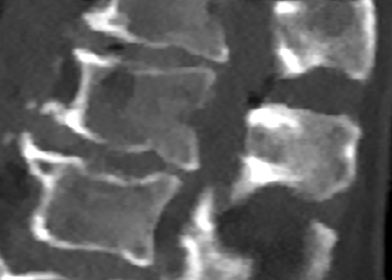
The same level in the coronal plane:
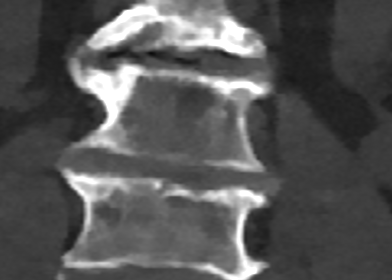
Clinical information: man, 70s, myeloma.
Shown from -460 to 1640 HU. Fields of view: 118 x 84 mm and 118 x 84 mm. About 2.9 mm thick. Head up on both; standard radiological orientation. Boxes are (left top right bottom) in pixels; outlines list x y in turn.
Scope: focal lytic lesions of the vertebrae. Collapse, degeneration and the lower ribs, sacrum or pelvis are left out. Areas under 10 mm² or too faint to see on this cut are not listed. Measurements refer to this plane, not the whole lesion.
Two enlarged CT reformats of a vertebra, sagittal then coronal, 40 keV virtual monoenergetic image; non-contrast, dual-layer spectral CT.
Region: lumbar spine.
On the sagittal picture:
[{"label": "focal osteolytic lesion", "size": "14 x 10 mm", "location": "(97 67 133 112)"}]
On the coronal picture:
[{"label": "focal osteolytic lesion", "size": "15 x 12 mm", "location": "(170 86 213 127)"},
{"label": "focal osteolytic lesion", "size": "8 x 5 mm", "location": "(94 205 119 223)"}]
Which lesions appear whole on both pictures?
The lesion at (97 67 133 112) (sagittal) is the one at (170 86 213 127) (coronal): 11 mm front to back, 13 mm side to side, 14 mm tall.